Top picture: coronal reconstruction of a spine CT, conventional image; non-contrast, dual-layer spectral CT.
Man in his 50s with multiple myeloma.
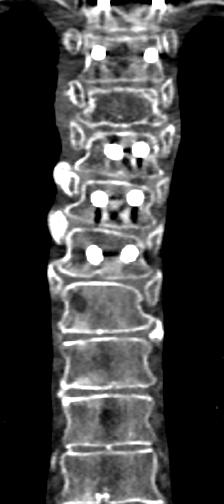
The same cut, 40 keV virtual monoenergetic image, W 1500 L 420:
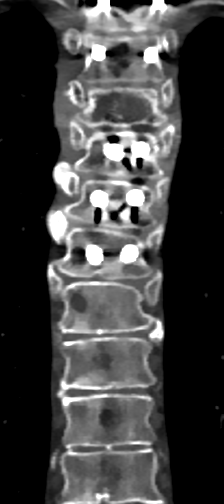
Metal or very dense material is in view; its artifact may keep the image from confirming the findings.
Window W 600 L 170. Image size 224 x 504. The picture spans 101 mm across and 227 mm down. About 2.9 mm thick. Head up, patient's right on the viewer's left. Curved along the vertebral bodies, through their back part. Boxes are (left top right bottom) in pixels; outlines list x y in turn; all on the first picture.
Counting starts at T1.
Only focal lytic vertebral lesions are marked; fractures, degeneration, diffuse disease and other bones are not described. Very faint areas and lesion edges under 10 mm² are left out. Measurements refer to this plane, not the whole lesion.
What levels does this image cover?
Vertebrae in view: T1 to T10.
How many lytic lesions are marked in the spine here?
Six osteolytic lesions.
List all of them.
- 2.5 x 1.3 cm osteolytic lesion, outline (110 93 131 95 145 101 150 106 148 115 152 118 150 120 141 118 130 122 123 121 118 109 115 107 111 112 113 120 106 119 99 114 99 105 101 98 108 96).
- 0.8 x 0.4 cm osteolytic lesion, at (110 186 122 198).
- 1.2 x 0.7 cm osteolytic lesion, at (68 290 87 312).
- 1.4 x 0.8 cm osteolytic lesion, outline (97 342 102 343 104 350 112 359 110 363 111 367 108 370 97 368 92 360 93 357 100 353 96 345).
- 1.0 x 0.8 cm osteolytic lesion, at (99 409 119 426).
- 1.2 x 0.7 cm osteolytic lesion, at (101 461 119 481).